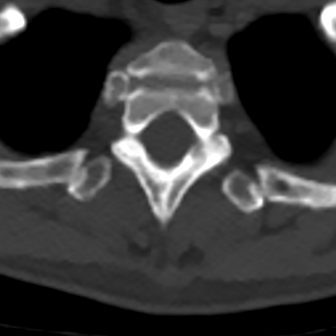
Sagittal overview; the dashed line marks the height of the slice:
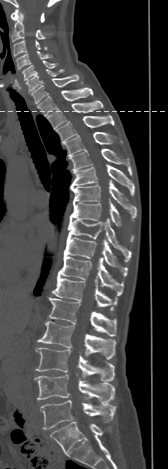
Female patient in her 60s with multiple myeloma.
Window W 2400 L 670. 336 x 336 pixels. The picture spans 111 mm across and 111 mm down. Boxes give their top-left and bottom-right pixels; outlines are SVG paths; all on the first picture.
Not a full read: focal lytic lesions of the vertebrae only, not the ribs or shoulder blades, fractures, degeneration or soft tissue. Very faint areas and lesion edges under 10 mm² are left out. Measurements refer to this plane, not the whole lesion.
Top picture: transverse CT image centered on the spine, virtual monoenergetic reconstruction at 40 keV; unenhanced low-dose dual-energy scan.
The slice cuts parts of T1, T2 and T3.
Spine lesions on this image:
No focal lytic lesion is marked on this image.